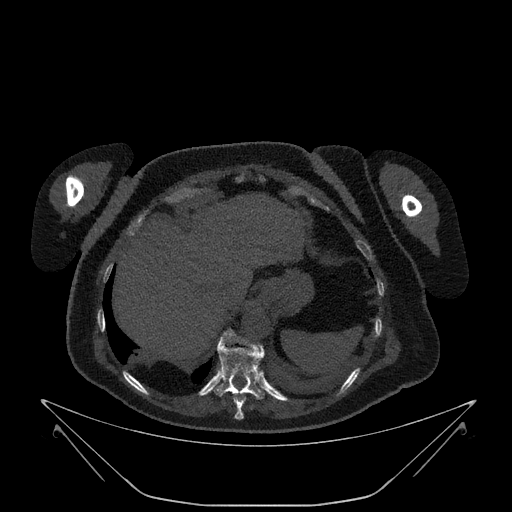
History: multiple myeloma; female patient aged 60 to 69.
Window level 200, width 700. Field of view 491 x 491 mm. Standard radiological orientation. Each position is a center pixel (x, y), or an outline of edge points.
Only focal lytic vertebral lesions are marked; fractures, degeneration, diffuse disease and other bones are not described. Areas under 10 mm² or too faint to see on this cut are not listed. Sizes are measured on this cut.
Axial CT slice of the trunk, 80 keV virtual monoenergetic image; unenhanced low-dose dual-energy scan.
Thoracic spine.
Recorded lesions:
9 mm osteolytic lesion, seen as 2 separate areas, of which the first was measured, center (250, 360) and center (252, 377).
Total: one osteolytic lesion.